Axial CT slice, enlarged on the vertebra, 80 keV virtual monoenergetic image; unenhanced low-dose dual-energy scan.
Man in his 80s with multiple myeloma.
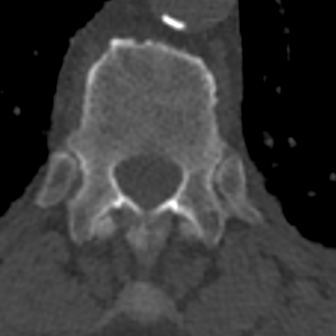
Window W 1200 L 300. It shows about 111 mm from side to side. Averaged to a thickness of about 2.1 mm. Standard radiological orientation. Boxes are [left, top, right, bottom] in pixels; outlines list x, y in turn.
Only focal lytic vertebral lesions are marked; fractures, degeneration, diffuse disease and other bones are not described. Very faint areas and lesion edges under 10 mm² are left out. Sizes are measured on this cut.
The slice lies in the thoracic spine.
Vertebra: [66, 39, 228, 242].
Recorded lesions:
No lytic lesion is recorded on this cut.